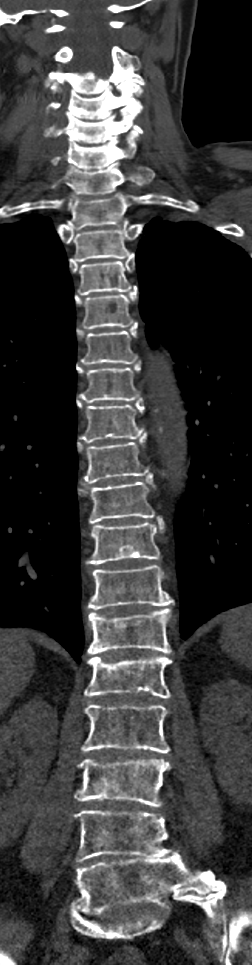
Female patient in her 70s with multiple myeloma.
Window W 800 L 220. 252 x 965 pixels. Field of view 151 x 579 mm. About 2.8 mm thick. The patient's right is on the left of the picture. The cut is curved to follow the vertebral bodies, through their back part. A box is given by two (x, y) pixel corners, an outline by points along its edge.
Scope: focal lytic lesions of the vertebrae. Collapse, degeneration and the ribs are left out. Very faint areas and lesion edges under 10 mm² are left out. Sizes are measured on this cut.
Coronal CT reformat of the spine, standard (polyenergetic) image; non-contrast, dual-layer spectral CT.
The image shows C1 to L5.
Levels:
C1: (46, 22)-(123, 32)
C2: (54, 47)-(140, 68)
C3: (45, 69)-(144, 93)
C4: (49, 81)-(142, 118)
C5: (45, 107)-(142, 142)
C6: (51, 132)-(137, 169)
C7: (51, 166)-(154, 194)
T1: (70, 194)-(126, 228)
T2: (75, 230)-(128, 261)
T3: (78, 262)-(129, 294)
T4: (82, 295)-(131, 328)
T5: (82, 331)-(136, 364)
T6: (81, 367)-(137, 401)
T7: (82, 405)-(141, 441)
T8: (84, 443)-(146, 482)
T9: (88, 482)-(154, 522)
T10: (87, 523)-(160, 562)
T11: (88, 566)-(172, 607)
T12: (87, 609)-(170, 653)
L1: (84, 657)-(171, 697)
L2: (82, 705)-(169, 752)
L3: (75, 760)-(169, 806)
L4: (75, 812)-(168, 860)
L5: (75, 853)-(225, 912)
Findings:
| Finding | Size | Location |
|---|---|---|
| focal osteolytic lesion | 0.8 x 0.5 cm | (110, 274)-(117, 286) |
| focal osteolytic lesion | 0.7 x 0.5 cm | (107, 302)-(115, 312) |
| focal osteolytic lesion | 0.8 x 0.6 cm | (98, 491)-(108, 502) |
| focal osteolytic lesion | 1.6 x 0.6 cm | (123, 709)-(133, 734) |
| focal osteolytic lesion | 0.6 x 0.4 cm | (137, 733)-(143, 741) |
| focal osteolytic lesion | 0.9 x 0.6 cm | (89, 769)-(98, 781) |
| focal osteolytic lesion | 1.0 x 0.5 cm | (113, 841)-(129, 849) |
| focal osteolytic lesion | 1.3 x 0.8 cm | (123, 868)-(138, 886) |